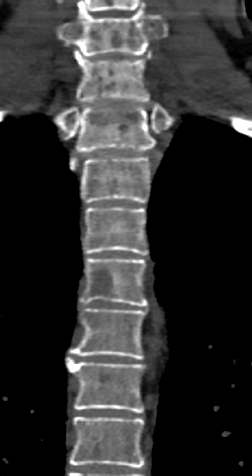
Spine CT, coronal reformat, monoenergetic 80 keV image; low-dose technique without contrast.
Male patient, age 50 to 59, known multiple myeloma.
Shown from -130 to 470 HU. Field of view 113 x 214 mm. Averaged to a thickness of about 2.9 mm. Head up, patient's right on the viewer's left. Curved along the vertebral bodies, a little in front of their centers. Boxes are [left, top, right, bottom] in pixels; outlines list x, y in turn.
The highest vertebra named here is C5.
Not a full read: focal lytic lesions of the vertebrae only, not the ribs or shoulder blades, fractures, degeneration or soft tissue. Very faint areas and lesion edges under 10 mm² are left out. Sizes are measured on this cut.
Levels shown: C5 to T8.
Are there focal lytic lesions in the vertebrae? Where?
12 x 4 mm focal lytic lesion, in 3 parts (size of the first), [129, 22, 138, 46], [111, 31, 121, 46] and [90, 31, 99, 39]. Focal lytic lesion, 8 x 3 mm, at [98, 83, 114, 92]. Focal lytic lesion, 6 x 4 mm, in 2 parts (size of the first), [125, 113, 137, 121] and [118, 124, 128, 133]. Focal lytic lesion, 9 x 5 mm, at [86, 181, 97, 196]. Focal lytic lesion, 8 x 5 mm, at [89, 236, 104, 248]. 9 x 5 mm focal lytic lesion, at [122, 212, 138, 227]. 14 x 11 mm focal lytic lesion, at [90, 270, 114, 297]. Focal lytic lesion, 5 x 3 mm, at [99, 374, 109, 381]. Focal lytic lesion, 12 x 7 mm, at [75, 445, 99, 460].
Total: nine focal lytic lesions. The largest measures 14 x 11 mm.